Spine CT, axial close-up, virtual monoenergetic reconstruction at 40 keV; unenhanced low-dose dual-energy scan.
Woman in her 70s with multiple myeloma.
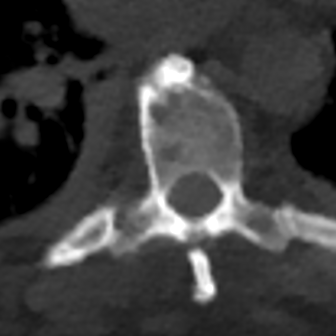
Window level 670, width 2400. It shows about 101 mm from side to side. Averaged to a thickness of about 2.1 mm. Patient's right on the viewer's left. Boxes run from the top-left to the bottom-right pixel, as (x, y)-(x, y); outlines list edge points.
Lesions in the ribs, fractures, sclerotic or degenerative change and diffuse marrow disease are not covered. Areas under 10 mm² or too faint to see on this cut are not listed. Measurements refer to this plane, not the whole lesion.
Region: thoracic spine.
Levels in the slice: T7 and T8.
Recorded lesions:
Osteolytic lesion, 8 x 6 mm, at (160, 140)-(182, 160).
In all, one osteolytic lesion on this image.